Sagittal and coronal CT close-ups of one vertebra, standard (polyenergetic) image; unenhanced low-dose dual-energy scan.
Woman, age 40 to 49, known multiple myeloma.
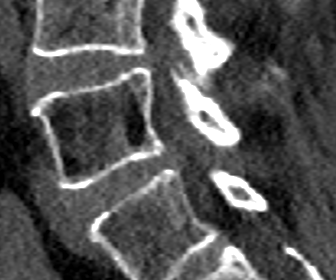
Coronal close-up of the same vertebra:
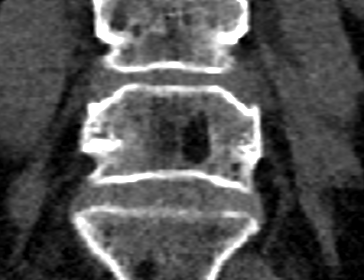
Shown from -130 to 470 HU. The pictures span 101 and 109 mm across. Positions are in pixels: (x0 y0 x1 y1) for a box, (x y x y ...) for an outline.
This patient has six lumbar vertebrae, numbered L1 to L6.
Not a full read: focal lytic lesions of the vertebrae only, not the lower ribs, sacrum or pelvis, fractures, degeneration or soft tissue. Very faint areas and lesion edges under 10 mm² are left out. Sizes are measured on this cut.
The pictures show the lumbar spine.
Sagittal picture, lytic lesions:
- Focal lytic lesion, 11 mm, at (50 112 74 145).
- Focal lytic lesion, 8 mm, at (63 152 81 175).
- Focal lytic lesion, 16 mm, at (125 94 143 145).
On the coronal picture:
Focal lytic lesion, partly visible, at (111 0 127 30).
Focal lytic lesion, 16 mm, at (181 112 210 164).
Focal lytic lesion, partly visible, at (133 258 155 279).
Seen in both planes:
The lesion at (125 94 143 145) (sagittal) is the one at (181 112 210 164) (coronal): 6 mm front to back, 9 mm side to side, 16 mm tall.